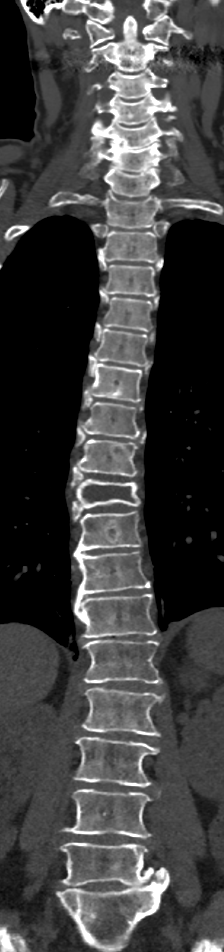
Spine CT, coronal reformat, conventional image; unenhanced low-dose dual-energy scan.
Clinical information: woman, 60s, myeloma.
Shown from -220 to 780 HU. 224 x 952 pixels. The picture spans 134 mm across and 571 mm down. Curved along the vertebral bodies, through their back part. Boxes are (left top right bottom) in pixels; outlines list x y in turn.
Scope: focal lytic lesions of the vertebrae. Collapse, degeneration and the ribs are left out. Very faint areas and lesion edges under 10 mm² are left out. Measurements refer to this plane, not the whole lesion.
Levels shown: C1 to L5.
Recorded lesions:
| Label | Size on this cut | Position |
|---|---|---|
| focal lytic lesion | 0.5 x 0.3 cm | (123 60 130 65) |
| focal lytic lesion | 3.1 x 1.0 cm, attenuation near 20 HU | (83 485 134 501) |
| focal lytic lesion | 0.6 x 0.5 cm | (108 529 115 537) |